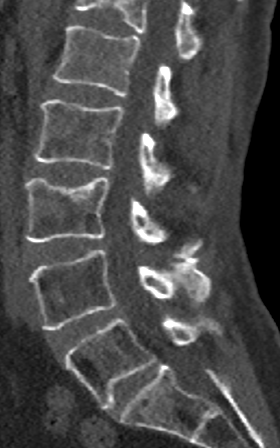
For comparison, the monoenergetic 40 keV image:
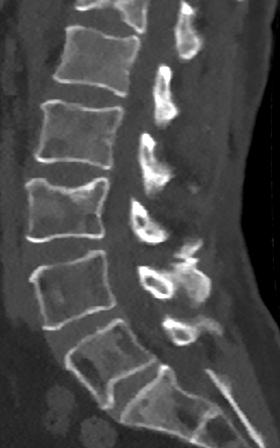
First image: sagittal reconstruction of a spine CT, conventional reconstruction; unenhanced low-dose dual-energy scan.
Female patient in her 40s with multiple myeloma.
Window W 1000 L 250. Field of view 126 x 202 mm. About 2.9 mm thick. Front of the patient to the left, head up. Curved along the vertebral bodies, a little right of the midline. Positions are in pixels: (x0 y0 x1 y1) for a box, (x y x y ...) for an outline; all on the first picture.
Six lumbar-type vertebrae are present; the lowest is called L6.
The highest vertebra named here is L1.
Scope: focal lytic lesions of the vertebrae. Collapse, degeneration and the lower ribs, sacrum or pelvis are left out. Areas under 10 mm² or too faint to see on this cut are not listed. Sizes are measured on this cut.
The image shows L1 to L6.
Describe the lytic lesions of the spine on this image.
| Label | Size on this cut | Position |
|---|---|---|
| lytic lesion | 6 x 4 mm | (86 214 95 222) |
| lytic lesion | 5 x 3 mm | (40 281 46 291) |
| lytic lesion | 18 x 7 mm | outline (73 358 76 358 77 360 79 358 89 359 94 364 98 376 103 382 102 386 93 385 77 368) |
| lytic lesion | 15 x 6 mm | (114 326 136 353) |